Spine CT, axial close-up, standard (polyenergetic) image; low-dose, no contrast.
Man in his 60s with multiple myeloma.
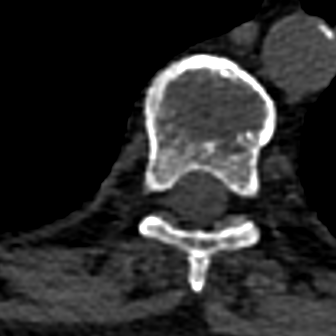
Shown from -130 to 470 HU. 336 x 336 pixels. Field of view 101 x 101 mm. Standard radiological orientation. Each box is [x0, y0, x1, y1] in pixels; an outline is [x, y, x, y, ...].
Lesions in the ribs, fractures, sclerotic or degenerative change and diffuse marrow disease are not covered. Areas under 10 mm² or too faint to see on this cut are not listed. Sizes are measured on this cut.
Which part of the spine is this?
Thoracic spine.
Vertebra: [139, 58, 275, 259].
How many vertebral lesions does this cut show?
One focal osteolytic lesion.
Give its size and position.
Focal osteolytic lesion, 31 x 22 mm, outline [187, 71, 208, 71, 258, 94, 262, 127, 236, 135, 240, 153, 219, 151, 215, 139, 191, 142, 183, 129, 172, 136, 175, 111, 166, 102, 165, 91]; attenuation near 30 HU.